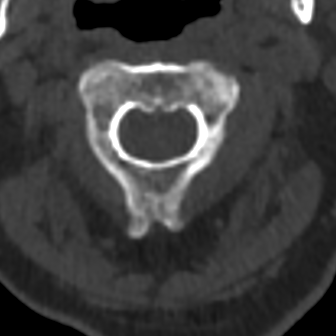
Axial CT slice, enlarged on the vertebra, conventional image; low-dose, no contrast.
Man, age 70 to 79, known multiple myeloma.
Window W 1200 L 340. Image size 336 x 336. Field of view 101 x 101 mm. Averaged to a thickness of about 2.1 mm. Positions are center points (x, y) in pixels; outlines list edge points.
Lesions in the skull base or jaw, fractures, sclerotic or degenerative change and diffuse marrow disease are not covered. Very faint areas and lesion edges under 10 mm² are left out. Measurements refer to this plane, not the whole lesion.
The slice passes through C2.
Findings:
14 by 6 mm focal osteolytic lesion, at center (158, 82).
Summary: one focal osteolytic lesion.